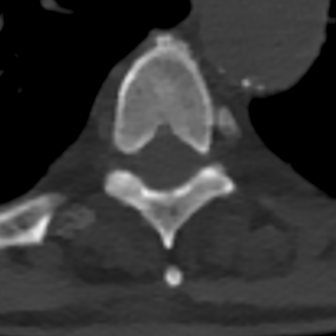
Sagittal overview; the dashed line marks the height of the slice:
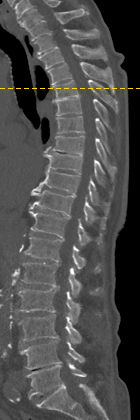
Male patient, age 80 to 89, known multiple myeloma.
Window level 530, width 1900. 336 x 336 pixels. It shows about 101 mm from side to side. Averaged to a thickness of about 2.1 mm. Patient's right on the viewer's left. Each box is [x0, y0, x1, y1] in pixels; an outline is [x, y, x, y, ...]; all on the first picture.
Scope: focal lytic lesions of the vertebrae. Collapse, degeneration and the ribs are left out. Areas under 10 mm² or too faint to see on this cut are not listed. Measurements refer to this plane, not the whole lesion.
First image: axial CT slice, enlarged on the vertebra, virtual monoenergetic reconstruction at 40 keV; low-dose, no contrast.
Level: T4.
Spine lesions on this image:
No lytic lesion is recorded on this cut.